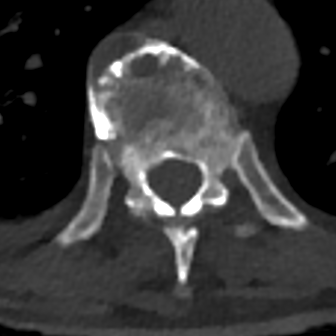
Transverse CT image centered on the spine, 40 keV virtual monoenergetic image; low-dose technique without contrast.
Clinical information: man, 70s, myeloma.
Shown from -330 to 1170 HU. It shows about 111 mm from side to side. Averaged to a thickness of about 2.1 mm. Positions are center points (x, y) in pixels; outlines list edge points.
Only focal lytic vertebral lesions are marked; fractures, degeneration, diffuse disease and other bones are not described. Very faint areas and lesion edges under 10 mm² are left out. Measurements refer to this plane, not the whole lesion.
Thoracic spine.
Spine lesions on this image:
[{"label": "focal osteolytic lesion", "size": "12 by 8 mm", "location": "outline (146, 54) (156, 57) (157, 63) (165, 66) (165, 72) (139, 78) (132, 76) (131, 63) (137, 57)"}]